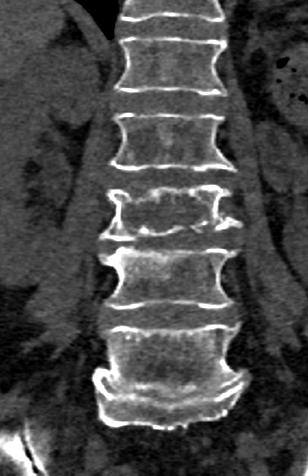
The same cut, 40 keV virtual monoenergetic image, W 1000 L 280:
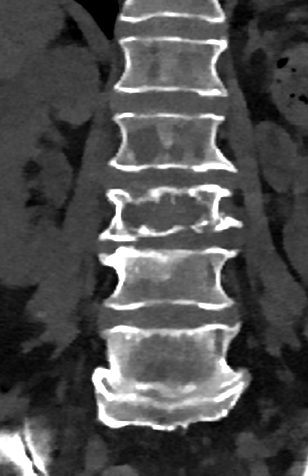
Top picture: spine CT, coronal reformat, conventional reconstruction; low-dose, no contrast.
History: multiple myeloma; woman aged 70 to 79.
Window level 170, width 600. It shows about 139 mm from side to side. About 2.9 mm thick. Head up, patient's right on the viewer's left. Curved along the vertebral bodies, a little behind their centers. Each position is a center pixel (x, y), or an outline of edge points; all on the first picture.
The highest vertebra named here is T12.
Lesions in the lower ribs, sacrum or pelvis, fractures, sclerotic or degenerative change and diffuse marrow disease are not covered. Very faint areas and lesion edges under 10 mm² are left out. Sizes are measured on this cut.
Vertebrae in view: T12 to L5.
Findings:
- Focal lytic lesion, 0.7 x 0.3 cm, at center (152, 68).
- Focal lytic lesion, 2.2 x 1.5 cm, outline (152, 125) (154, 126) (154, 135) (159, 138) (161, 147) (167, 149) (171, 146) (172, 151) (160, 152) (154, 155) (151, 160) (140, 163) (136, 158) (134, 147) (131, 143) (128, 145) (128, 152) (127, 151) (127, 134) (135, 134) (138, 130) (141, 131) (143, 128); attenuation near 30 HU.
- Focal lytic lesion, 3.9 x 1.5 cm, outline (165, 194) (173, 197) (175, 204) (178, 197) (195, 197) (197, 205) (206, 206) (206, 214) (193, 224) (154, 227) (150, 219) (138, 227) (130, 226) (129, 222) (121, 218) (121, 213) (128, 204) (158, 202); attenuation near 40 HU.